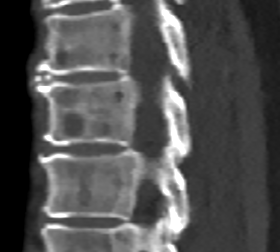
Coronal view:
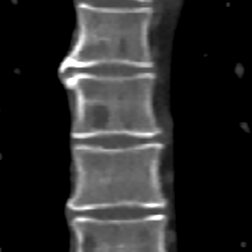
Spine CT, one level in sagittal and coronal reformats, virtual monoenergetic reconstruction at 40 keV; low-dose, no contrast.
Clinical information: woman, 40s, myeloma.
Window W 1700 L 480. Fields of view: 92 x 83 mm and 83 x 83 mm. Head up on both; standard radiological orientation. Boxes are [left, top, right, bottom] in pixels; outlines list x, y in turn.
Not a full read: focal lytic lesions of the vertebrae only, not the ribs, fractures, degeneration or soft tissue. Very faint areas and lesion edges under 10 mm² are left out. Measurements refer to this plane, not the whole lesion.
Region: thoracic spine.
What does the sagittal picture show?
- Focal osteolytic lesion, 5 by 4 mm, at [56, 49, 67, 64].
- Focal osteolytic lesion, 8 by 6 mm, at [65, 114, 82, 136].
- Focal osteolytic lesion, 4 by 4 mm, at [97, 123, 109, 135].
- Focal osteolytic lesion, 9 by 4 mm, at [77, 179, 90, 205].
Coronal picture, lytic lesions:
- Focal osteolytic lesion, 9 by 7 mm, at [87, 106, 107, 128].
- Focal osteolytic lesion, partly visible, at [82, 234, 95, 251].
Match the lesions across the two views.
The lesion at [65, 114, 82, 136] (sagittal) is the one at [87, 106, 107, 128] (coronal): 6 mm front to back, 7 mm side to side, 7 mm tall.